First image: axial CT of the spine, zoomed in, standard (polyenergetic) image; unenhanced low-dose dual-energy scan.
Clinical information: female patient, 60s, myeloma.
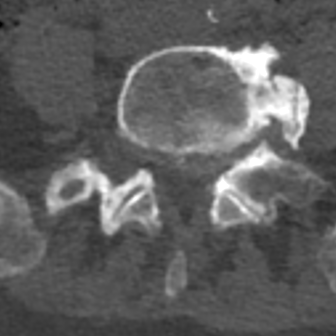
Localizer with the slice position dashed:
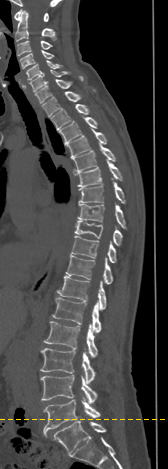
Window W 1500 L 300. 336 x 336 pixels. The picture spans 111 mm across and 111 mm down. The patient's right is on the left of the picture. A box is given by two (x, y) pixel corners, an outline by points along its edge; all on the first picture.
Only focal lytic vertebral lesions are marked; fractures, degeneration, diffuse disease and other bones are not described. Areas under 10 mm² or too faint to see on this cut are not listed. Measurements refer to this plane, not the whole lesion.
The slice passes through L5.
Vertebra: (115, 44)-(302, 295).
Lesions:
7 x 4 mm lytic lesion, at (192, 57)-(212, 69).
Total: one lytic lesion.